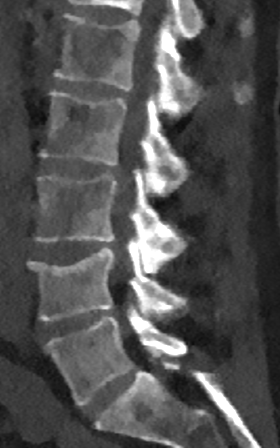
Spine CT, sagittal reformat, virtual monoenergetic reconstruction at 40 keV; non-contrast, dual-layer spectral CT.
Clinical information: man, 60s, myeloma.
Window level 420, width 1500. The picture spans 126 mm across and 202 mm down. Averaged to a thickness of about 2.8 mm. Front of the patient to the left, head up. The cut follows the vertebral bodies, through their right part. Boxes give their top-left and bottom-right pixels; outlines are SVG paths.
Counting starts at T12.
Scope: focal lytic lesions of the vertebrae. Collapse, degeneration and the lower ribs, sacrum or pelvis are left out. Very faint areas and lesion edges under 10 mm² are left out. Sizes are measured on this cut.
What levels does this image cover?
Levels shown: T12 to L5.
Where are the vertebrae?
T12: x1=69 y1=0 x2=250 y2=37
L1: x1=54 y1=15 x2=245 y2=117
L2: x1=41 y1=92 x2=187 y2=194
L3: x1=37 y1=172 x2=183 y2=272
L4: x1=28 y1=240 x2=185 y2=320
L5: x1=45 y1=315 x2=186 y2=404
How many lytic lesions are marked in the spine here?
One lytic lesion.
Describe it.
- Lytic lesion, 10 mm, at x1=68 y1=105 x2=88 y2=121.